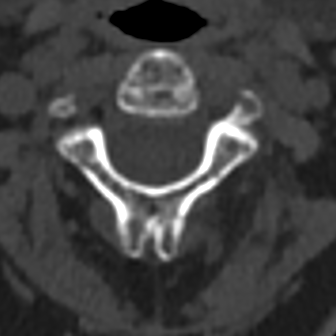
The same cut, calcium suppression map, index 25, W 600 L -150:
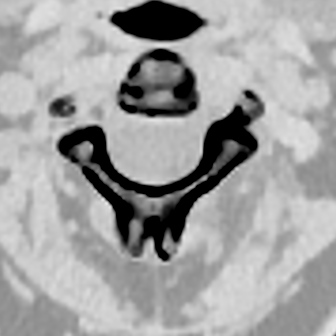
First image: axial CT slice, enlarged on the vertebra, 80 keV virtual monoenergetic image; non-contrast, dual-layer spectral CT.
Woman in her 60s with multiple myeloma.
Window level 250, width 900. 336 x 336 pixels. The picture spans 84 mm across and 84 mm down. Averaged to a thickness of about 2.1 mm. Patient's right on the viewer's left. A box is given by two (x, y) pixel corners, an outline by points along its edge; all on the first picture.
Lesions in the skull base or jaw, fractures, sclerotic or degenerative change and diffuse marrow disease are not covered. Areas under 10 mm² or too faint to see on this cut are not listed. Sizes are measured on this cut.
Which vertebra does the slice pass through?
This is C2.
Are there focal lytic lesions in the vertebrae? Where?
No lytic lesion was outlined on this cut.